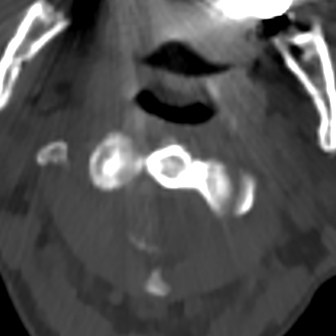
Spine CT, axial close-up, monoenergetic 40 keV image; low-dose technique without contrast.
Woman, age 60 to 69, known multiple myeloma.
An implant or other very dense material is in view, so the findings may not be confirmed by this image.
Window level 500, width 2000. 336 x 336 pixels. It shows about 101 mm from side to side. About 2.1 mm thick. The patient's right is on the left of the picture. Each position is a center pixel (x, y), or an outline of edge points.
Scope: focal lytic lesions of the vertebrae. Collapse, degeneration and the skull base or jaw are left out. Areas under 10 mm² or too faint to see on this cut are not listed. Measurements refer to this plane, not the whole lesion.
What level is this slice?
The slice cuts parts of C1 and C2.
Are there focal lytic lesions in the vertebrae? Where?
No lytic lesion was outlined on this cut.